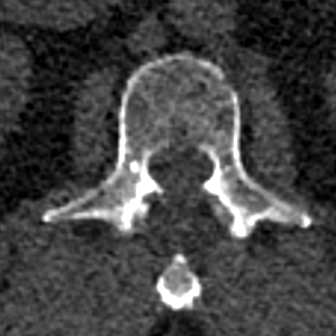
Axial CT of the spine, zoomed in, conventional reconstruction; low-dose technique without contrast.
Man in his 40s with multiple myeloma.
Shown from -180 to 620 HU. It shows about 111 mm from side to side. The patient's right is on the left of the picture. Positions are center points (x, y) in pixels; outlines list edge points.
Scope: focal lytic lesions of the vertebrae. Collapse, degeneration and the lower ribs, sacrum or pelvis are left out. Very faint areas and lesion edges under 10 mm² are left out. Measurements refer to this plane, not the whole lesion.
Lumbar spine.
Findings:
[{"label": "focal osteolytic lesion", "size": "6 x 4 mm", "location": "center (223, 116)"}]